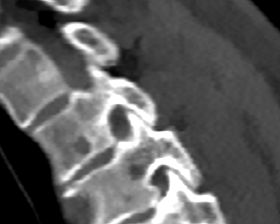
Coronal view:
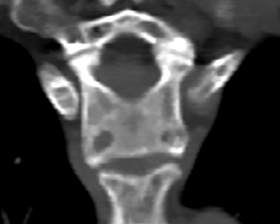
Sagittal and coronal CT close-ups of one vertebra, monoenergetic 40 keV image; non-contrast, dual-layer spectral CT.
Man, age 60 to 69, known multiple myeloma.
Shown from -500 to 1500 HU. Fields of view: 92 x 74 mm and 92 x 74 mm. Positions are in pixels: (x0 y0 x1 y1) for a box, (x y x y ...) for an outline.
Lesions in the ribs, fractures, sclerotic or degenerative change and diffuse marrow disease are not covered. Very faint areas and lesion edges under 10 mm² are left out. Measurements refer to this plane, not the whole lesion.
Region: thoracic spine.
The pictures are centered on T3. Neighbors in view: T1, T2, T4 and T5.
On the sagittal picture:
6 x 4 mm lytic lesion, at (75 137 88 154). Lytic lesion, 7 x 5 mm, at (128 164 147 179).
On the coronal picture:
Lytic lesion, 7 x 5 mm, at (93 131 113 149).
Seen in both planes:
Sagittal (75 137 88 154) matches coronal (93 131 113 149).